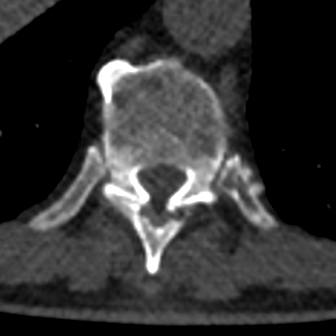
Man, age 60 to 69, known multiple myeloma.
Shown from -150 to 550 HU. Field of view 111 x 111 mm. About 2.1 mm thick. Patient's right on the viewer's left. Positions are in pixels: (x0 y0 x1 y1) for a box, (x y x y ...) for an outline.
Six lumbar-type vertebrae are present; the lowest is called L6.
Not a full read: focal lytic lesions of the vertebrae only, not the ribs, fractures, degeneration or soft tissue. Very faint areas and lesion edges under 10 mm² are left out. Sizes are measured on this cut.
Transverse CT image centered on the spine, conventional reconstruction; low-dose, no contrast.
Region: thoracic spine.
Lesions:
[{"label": "focal lytic lesion", "size": "0.6 x 0.5 cm", "location": "(114 91 128 108)"},
{"label": "focal lytic lesion", "size": "0.7 x 0.4 cm", "location": "(141 77 162 90)"}]